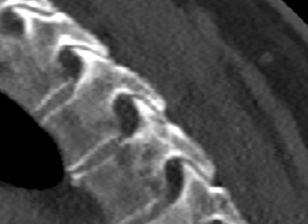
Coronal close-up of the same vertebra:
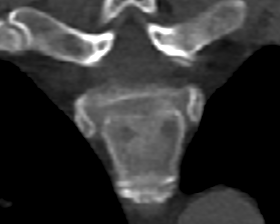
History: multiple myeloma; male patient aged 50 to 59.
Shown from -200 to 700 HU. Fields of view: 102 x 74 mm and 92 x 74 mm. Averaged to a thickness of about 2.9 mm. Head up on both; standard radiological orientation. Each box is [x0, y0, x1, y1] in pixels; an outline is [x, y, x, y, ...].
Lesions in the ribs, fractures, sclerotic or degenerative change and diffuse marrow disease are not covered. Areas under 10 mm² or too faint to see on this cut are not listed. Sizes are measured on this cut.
Sagittal and coronal CT close-ups of one vertebra, monoenergetic 80 keV image; low-dose technique without contrast.
Thoracic spine.
Centered on T3. Also in view: T1, T2, T4 and T5.
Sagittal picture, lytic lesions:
13 by 7 mm osteolytic lesion, outline [54, 69, 68, 70, 67, 79, 52, 77, 46, 92, 39, 93, 33, 87, 33, 76, 36, 76, 39, 71]. 14 by 7 mm osteolytic lesion, outline [66, 109, 78, 116, 79, 125, 90, 135, 87, 146, 81, 148, 73, 145, 65, 128, 59, 123, 59, 116]. Osteolytic lesion, 11 by 6 mm, outline [126, 146, 129, 147, 132, 161, 129, 165, 132, 174, 130, 179, 115, 158, 118, 149]. Osteolytic lesion, 9 by 4 mm, at [139, 167, 159, 192].
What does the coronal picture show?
6 by 4 mm osteolytic lesion, at [118, 127, 135, 138]. Osteolytic lesion, 19 by 6 mm, outline [170, 119, 177, 124, 177, 140, 168, 162, 168, 169, 160, 174, 156, 169, 166, 160, 166, 151, 169, 147, 161, 132, 161, 127, 166, 120].
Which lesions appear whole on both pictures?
Sagittal [59, 109, 91, 148] matches coronal [156, 119, 177, 174].